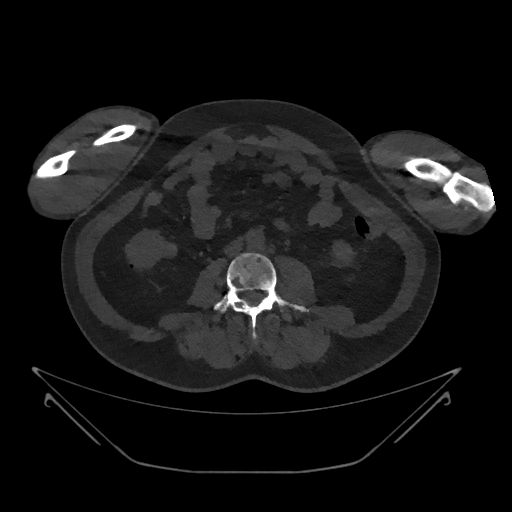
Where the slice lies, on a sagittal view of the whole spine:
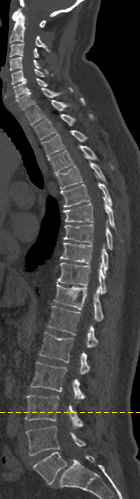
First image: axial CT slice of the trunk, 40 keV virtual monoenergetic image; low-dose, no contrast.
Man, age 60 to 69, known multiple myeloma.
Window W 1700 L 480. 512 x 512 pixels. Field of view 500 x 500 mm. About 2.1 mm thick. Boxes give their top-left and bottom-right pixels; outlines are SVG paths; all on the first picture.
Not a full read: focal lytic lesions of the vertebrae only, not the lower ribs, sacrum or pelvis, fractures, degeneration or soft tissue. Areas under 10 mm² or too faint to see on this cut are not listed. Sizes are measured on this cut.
This is L3.
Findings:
[{"label": "focal lytic lesion", "size": "14 x 9 mm", "location": "seen as 2 separate areas, of which the first was measured, x1=231 y1=277 x2=243 y2=287 and x1=235 y1=302 x2=242 y2=307"},
{"label": "focal lytic lesion", "size": "6 x 4 mm", "location": "x1=257 y1=257 x2=260 y2=262"}]